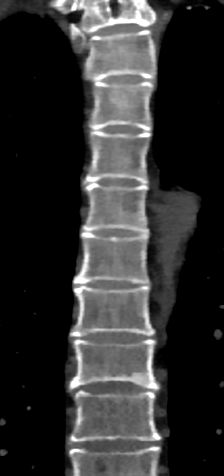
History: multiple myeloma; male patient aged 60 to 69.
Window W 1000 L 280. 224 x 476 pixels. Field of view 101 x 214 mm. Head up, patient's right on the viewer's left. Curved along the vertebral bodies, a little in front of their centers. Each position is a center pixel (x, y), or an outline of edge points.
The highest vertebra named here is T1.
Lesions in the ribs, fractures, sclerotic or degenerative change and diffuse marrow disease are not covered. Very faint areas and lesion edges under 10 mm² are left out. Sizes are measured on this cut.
Coronal reconstruction of a spine CT, 40 keV virtual monoenergetic image; non-contrast, dual-layer spectral CT.
Vertebrae in view: T1 to T10.
Lesions:
- Lytic lesion, partly visible, at center (114, 8).
- Lytic lesion, 5 by 3 mm, at center (137, 161).
- Lytic lesion, 5 by 3 mm, at center (100, 467).